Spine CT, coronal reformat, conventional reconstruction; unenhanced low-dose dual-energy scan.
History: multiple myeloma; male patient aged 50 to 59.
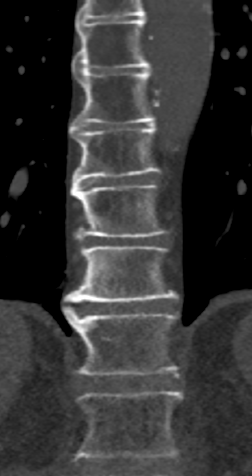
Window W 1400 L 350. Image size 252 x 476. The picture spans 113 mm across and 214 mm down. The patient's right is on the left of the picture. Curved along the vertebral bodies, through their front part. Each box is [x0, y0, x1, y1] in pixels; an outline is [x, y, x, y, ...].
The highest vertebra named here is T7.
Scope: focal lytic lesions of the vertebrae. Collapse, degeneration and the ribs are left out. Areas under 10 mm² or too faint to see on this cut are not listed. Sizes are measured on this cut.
Vertebrae in view: T7 to L2.
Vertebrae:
T7: [81, 0, 143, 18]; T8: [73, 19, 148, 70]; T9: [75, 68, 153, 125]; T10: [73, 126, 156, 186]; T11: [72, 185, 164, 238]; T12: [64, 246, 177, 302]; L1: [64, 309, 178, 374]; L2: [75, 391, 182, 458]
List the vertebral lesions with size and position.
Osteolytic lesion, partly shown, at [97, 0, 122, 10]. Osteolytic lesion, 21 x 19 mm, outline [113, 24, 122, 24, 128, 28, 124, 41, 130, 56, 125, 63, 107, 65, 100, 63, 92, 54, 88, 42, 96, 27]. Osteolytic lesion, 22 x 19 mm, outline [110, 76, 126, 76, 133, 81, 130, 86, 132, 113, 124, 120, 112, 118, 111, 114, 103, 109, 92, 95, 92, 85, 99, 80, 106, 81]. Osteolytic lesion, 18 x 13 mm, outline [108, 134, 117, 136, 117, 146, 121, 151, 126, 148, 128, 149, 123, 160, 122, 152, 119, 151, 117, 153, 116, 158, 119, 165, 116, 165, 112, 161, 104, 161, 100, 156, 94, 155, 90, 149, 89, 145, 92, 139, 96, 139, 101, 143]. Osteolytic lesion, 19 x 13 mm, outline [101, 192, 131, 192, 133, 194, 134, 198, 132, 200, 129, 199, 128, 195, 124, 195, 121, 198, 122, 207, 117, 211, 120, 218, 119, 221, 110, 219, 112, 212, 117, 210, 113, 204, 106, 214, 99, 214, 94, 209, 97, 198]. Osteolytic lesion, 18 x 12 mm, in 2 parts (size of the first), outline [101, 321, 108, 321, 113, 326, 115, 334, 112, 335, 103, 331, 100, 338, 119, 348, 119, 352, 116, 352, 109, 360, 104, 360, 101, 357, 99, 349, 90, 339, 90, 334] and [125, 333, 132, 346].
Total: six osteolytic lesions.